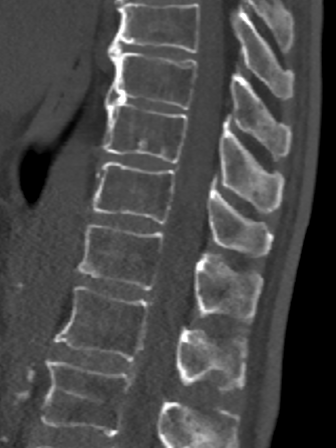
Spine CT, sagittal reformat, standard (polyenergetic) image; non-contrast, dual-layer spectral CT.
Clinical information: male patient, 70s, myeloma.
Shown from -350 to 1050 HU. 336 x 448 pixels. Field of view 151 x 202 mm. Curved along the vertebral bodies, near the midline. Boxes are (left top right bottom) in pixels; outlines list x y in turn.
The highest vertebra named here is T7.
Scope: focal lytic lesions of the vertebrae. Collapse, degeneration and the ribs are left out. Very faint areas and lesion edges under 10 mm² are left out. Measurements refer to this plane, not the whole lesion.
The image shows T7 to L2.
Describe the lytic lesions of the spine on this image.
Focal lytic lesion, 1.6 x 0.7 cm, at (114 108 128 142). Focal lytic lesion, 1.0 x 0.8 cm, at (92 229 109 249).
Summary: two focal lytic lesions. Largest: 1.6 x 0.7 cm.